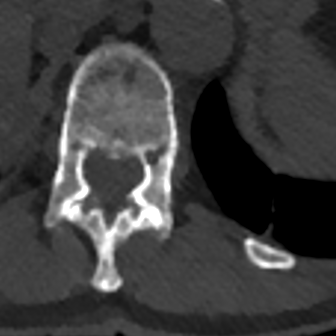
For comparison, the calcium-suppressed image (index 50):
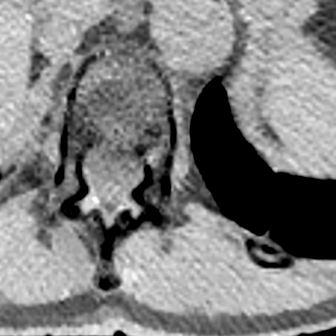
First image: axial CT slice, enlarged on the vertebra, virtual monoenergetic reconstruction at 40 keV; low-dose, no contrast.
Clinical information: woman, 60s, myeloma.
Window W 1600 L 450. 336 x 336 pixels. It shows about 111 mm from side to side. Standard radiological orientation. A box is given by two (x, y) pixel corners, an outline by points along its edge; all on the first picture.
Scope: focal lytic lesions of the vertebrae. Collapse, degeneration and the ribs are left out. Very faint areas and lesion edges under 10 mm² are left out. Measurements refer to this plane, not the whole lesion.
The slice lies in the thoracic spine.
Vertebra: (46, 43)-(178, 237).
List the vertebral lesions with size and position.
Focal lytic lesion, 7 x 4 mm, at (97, 67)-(116, 80). 7 x 4 mm focal lytic lesion, at (123, 64)-(136, 84). 7 x 4 mm focal lytic lesion, at (147, 147)-(163, 164).
Summary: three focal lytic lesions.